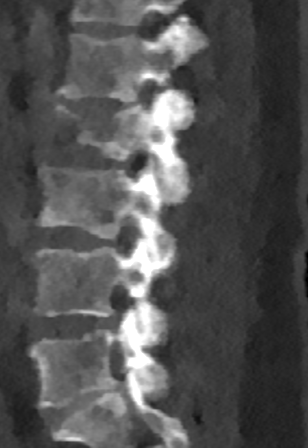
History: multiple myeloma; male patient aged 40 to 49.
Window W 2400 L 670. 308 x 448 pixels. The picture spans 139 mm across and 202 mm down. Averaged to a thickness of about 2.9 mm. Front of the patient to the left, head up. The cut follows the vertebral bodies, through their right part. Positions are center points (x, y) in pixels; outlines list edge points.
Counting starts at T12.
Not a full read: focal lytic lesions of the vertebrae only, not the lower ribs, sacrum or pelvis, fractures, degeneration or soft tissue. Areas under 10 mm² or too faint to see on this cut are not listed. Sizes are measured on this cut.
Spine CT, sagittal reformat, virtual monoenergetic reconstruction at 40 keV; low-dose technique without contrast.
Vertebrae in view: T12 to L5.
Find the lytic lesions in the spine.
| Label | Size on this cut | Position |
|---|---|---|
| focal lytic lesion | 7 by 4 mm | center (86, 7) |
| focal lytic lesion | 9 by 8 mm | center (105, 79) |
| focal lytic lesion | 16 by 10 mm | seen as 2 separate areas, of which the first was measured, outline (105, 117) (110, 117) (117, 125) (115, 132) (110, 137) (96, 138) (94, 136) (95, 133) (88, 129) (87, 122) (82, 121) (90, 118) and outline (63, 118) (72, 119) (78, 123) (76, 126) (80, 131) (76, 134) (73, 141) (63, 140) (65, 134) (59, 124) (59, 121) |
| focal lytic lesion | 10 by 7 mm | center (102, 217) |
| focal lytic lesion | 16 by 10 mm | outline (98, 338) (101, 338) (102, 342) (91, 345) (92, 348) (97, 351) (93, 359) (93, 364) (84, 367) (80, 362) (76, 361) (75, 354) (79, 347) (79, 343) (95, 341) |